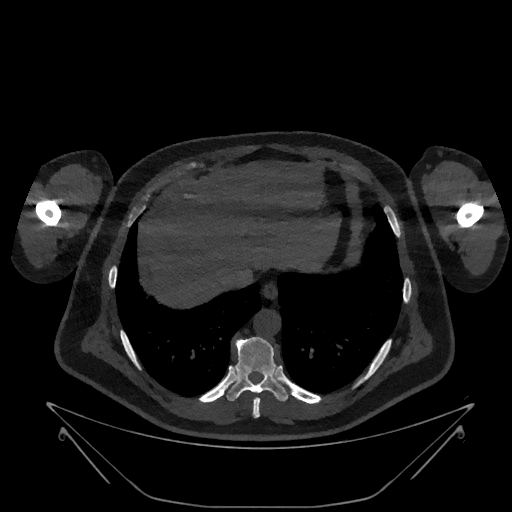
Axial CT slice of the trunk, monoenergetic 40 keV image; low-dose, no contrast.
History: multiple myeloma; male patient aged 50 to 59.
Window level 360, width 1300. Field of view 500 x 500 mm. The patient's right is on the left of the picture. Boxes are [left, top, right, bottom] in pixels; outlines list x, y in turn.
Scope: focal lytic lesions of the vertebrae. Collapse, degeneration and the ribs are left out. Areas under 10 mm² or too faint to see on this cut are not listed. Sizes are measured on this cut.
The slice lies in the thoracic spine.
The vertebra's cross-section is at [226, 337, 287, 400].
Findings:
No lytic lesion is recorded on this cut.